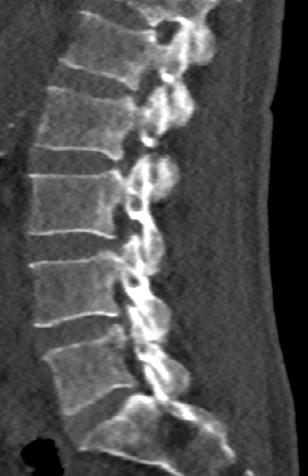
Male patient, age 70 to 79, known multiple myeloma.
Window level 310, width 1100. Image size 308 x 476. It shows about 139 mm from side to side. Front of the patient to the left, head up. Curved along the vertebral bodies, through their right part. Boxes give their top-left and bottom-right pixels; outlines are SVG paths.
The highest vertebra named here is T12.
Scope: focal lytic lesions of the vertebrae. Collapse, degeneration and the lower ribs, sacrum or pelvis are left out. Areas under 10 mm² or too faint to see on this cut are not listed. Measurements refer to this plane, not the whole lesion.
Sagittal reconstruction of a spine CT, conventional reconstruction; non-contrast, dual-layer spectral CT.
Vertebrae in view: T12 to L5.
Levels:
T12: x1=117 y1=0 x2=241 y2=64; L1: x1=60 y1=11 x2=193 y2=124; L2: x1=34 y1=85 x2=178 y2=198; L3: x1=27 y1=154 x2=163 y2=273; L4: x1=28 y1=234 x2=170 y2=340; L5: x1=43 y1=307 x2=189 y2=415
Findings:
11 x 6 mm focal lytic lesion, in 2 parts (size of the first), x1=43 y1=268 x2=61 y2=286 and x1=53 y1=292 x2=63 y2=300.